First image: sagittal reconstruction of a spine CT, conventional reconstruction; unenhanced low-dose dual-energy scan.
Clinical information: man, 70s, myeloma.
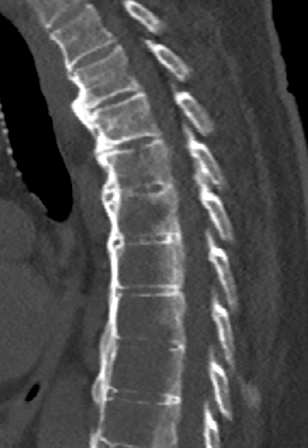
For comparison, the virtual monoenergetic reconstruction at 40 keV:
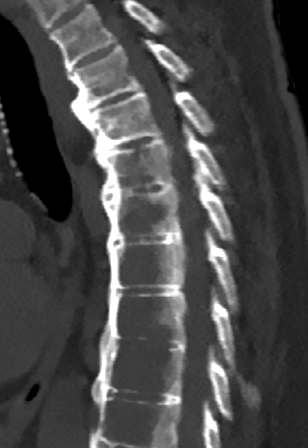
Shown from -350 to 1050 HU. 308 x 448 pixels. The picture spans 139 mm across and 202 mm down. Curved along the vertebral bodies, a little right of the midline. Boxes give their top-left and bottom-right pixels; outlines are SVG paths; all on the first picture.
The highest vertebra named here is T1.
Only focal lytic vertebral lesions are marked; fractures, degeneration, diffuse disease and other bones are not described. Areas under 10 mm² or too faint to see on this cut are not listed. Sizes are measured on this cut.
The image shows T1 to T10.
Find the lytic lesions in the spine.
- 1.5 x 0.7 cm focal osteolytic lesion, in 2 parts (size of the first), x1=120 y1=169 x2=152 y2=185 and x1=125 y1=149 x2=147 y2=163.
- 2.2 x 1.4 cm focal osteolytic lesion, at x1=120 y1=202 x2=164 y2=234.
- 2.3 x 1.8 cm focal osteolytic lesion, outline M139 245H154L159 249L155 252L160 270L158 276L154 283L124 285L120 279V264L124 259L126 247Z.
- 2.9 x 2.0 cm focal osteolytic lesion, outline M122 297H158L161 309L155 313V317L159 324L166 325L171 337L158 340L143 336L123 341L117 330V314Z.
- 3.0 x 2.1 cm focal osteolytic lesion, outline M121 347L167 349L170 352L171 356L162 373V391L144 393L130 388L118 389L111 384L113 365Z.
- 2.6 x 1.9 cm focal osteolytic lesion, outline M112 400L148 405L158 413V421L147 444H128L105 436L107 427L104 413L107 402Z.